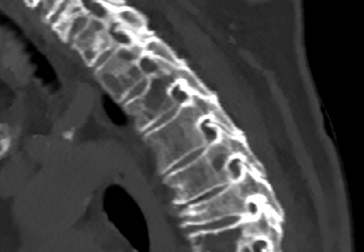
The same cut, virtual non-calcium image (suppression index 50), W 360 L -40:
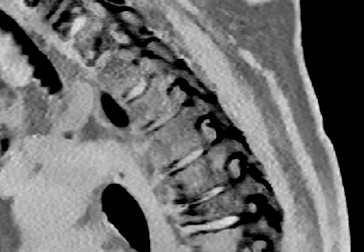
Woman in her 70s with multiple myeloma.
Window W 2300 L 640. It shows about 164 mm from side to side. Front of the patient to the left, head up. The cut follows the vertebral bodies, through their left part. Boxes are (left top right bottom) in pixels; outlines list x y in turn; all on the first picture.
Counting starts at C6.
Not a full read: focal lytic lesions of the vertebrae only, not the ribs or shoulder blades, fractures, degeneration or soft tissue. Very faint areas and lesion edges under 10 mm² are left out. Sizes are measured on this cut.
Top picture: spine CT, sagittal reformat, monoenergetic 40 keV image; low-dose, no contrast.
The image shows C6 to T7.
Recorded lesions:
[{"label": "lytic lesion", "size": "12 x 6 mm", "location": "seen as 2 separate areas, of which the first was measured, (104 74 128 92) and (128 67 139 77)"},
{"label": "lytic lesion", "size": "8 x 3 mm", "location": "(119 52 136 59)"},
{"label": "lytic lesion", "size": "17 x 8 mm", "location": "(143 76 171 110)"},
{"label": "lytic lesion", "size": "8 x 5 mm", "location": "(212 154 226 171)"},
{"label": "lytic lesion", "size": "partly visible", "location": "(196 229 241 251)"}]